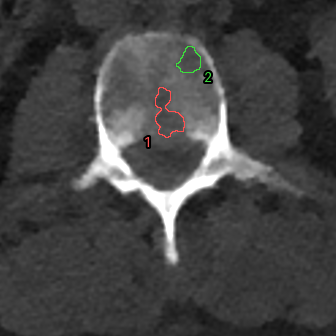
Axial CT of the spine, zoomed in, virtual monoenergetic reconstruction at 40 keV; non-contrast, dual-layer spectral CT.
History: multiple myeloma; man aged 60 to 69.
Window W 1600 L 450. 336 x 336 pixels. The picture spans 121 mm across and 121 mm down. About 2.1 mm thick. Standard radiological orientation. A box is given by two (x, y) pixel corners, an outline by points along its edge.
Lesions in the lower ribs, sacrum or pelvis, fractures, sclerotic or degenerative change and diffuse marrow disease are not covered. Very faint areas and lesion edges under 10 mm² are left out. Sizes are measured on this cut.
The slice lies in the lumbar spine.
This is L3.
Vertebra: (76, 32)-(269, 260).
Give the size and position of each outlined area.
1. Lytic lesion, 18 mm, outline (160, 88) (169, 92) (169, 99) (164, 108) (168, 112) (177, 113) (183, 122) (182, 130) (172, 130) (167, 136) (159, 132) (161, 126) (156, 120) (157, 115) (162, 110) (156, 104).
2. Lytic lesion, 9 mm, at (177, 47)-(199, 71).